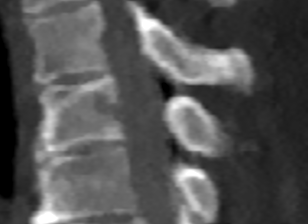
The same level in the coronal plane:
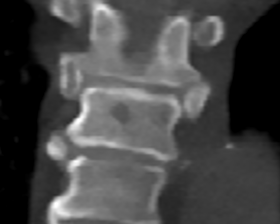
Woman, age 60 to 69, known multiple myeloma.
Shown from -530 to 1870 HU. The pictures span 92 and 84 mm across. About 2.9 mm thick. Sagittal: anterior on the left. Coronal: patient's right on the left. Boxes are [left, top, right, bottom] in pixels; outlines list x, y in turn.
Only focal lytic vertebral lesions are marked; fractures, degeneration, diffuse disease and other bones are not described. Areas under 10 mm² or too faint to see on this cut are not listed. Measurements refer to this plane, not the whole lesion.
Two enlarged CT reformats of a vertebra, sagittal then coronal, 40 keV virtual monoenergetic image; low-dose, no contrast.
The pictures show the thoracic spine.
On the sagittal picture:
- Focal osteolytic lesion, 8 x 5 mm, at [94, 94, 116, 114].
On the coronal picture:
Focal osteolytic lesion, 7 x 5 mm, at [109, 103, 129, 123].
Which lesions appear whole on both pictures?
Sagittal [94, 94, 116, 114] matches coronal [109, 103, 129, 123]; AP 7 mm, transverse 6 mm, craniocaudal 6 mm.